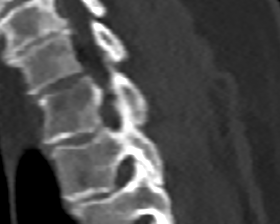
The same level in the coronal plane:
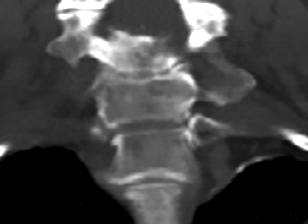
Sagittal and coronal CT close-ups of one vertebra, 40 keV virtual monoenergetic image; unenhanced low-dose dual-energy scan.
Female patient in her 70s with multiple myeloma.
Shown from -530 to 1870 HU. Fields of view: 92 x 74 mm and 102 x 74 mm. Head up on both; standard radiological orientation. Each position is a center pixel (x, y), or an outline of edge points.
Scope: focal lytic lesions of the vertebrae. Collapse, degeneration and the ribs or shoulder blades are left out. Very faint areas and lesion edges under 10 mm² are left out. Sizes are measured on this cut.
Cervical and thoracic spine.
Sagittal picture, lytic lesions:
6 by 4 mm focal osteolytic lesion, at center (58, 103). Focal osteolytic lesion, 5 by 4 mm, at center (82, 178).
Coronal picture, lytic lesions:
5 by 3 mm focal osteolytic lesion, at center (133, 145).
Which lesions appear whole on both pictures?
The lesion at center (58, 103) (sagittal) is the one at center (133, 145) (coronal): 4 mm front to back, 5 mm side to side, 5 mm tall.